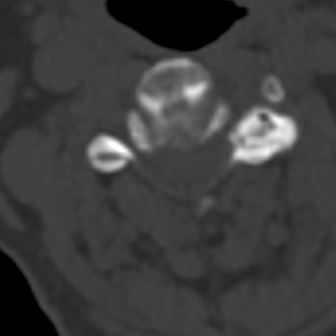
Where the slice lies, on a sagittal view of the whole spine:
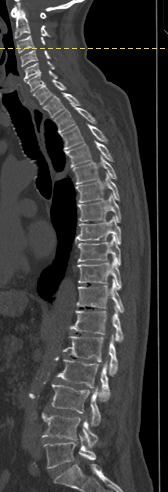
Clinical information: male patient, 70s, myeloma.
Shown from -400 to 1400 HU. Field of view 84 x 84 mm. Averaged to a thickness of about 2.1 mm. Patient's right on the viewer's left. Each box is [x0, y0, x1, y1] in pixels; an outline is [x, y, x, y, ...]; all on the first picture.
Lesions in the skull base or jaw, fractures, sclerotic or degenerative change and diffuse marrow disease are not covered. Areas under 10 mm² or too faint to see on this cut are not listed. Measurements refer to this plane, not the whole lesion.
Top picture: axial CT slice, enlarged on the vertebra, conventional image; low-dose, no contrast.
The slice cuts parts of C3 and C4.
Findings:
No lytic lesion is recorded on this cut.